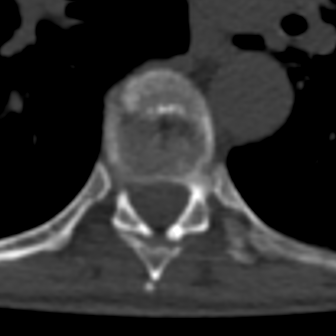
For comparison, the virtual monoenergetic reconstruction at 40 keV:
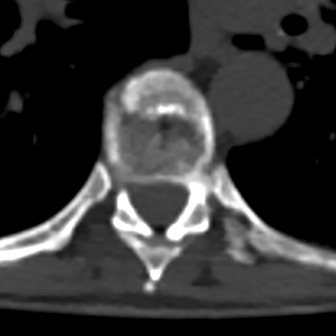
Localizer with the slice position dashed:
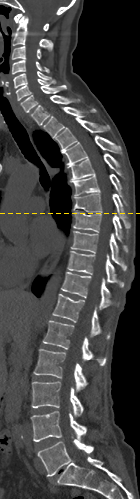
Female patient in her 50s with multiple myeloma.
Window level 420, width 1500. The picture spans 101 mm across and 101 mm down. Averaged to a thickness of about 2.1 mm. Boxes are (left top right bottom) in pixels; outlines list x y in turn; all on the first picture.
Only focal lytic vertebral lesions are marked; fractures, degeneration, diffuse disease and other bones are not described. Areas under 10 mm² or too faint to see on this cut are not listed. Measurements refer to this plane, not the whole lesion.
Top picture: transverse CT image centered on the spine, standard (polyenergetic) image; low-dose technique without contrast.
The slice cuts parts of T7 and T8.
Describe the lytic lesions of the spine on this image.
No focal lytic lesion is marked on this image.